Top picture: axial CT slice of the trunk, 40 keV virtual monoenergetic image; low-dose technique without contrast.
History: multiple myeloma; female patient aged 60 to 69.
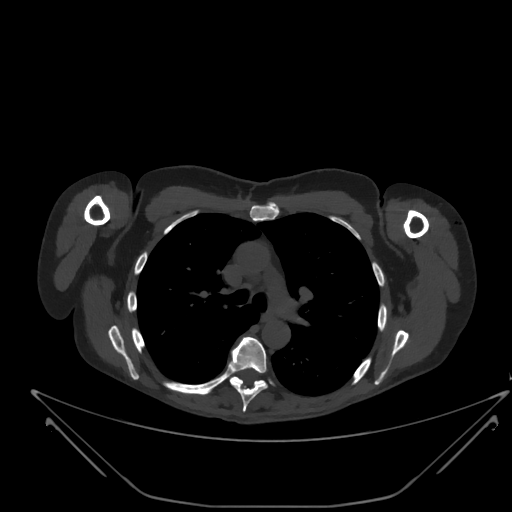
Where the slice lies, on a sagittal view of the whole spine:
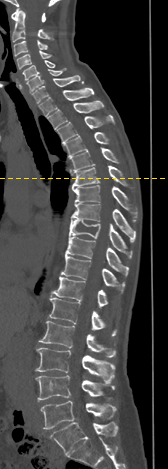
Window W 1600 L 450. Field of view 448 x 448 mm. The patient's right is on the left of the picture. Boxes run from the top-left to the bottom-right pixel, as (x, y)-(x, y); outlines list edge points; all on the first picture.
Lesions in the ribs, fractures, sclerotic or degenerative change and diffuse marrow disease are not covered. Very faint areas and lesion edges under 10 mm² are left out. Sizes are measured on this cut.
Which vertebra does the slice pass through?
The slice cuts parts of T6 and T7.
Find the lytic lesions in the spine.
No focal lytic lesion is marked on this image.